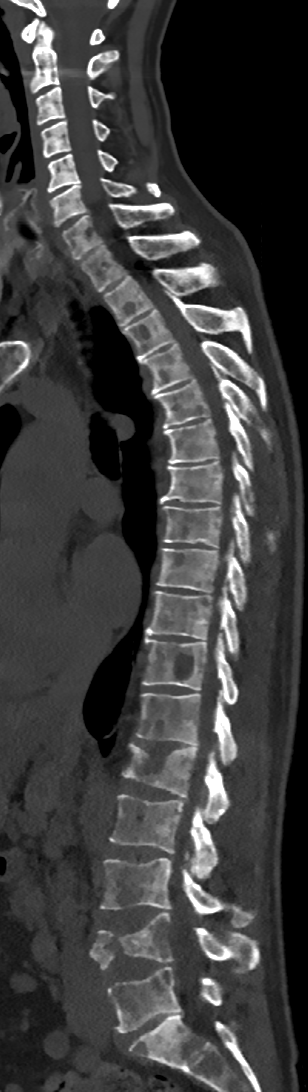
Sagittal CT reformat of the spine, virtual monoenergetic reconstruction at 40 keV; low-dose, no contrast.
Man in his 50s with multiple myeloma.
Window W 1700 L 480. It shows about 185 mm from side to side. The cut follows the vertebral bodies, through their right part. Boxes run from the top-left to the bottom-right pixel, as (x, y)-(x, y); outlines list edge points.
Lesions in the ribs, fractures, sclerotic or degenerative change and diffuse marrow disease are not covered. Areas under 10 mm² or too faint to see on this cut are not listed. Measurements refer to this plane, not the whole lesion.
Levels shown: C1 to L5.
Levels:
C1: (22, 19)-(104, 44); C2: (31, 24)-(118, 92); C3: (36, 86)-(113, 124); C4: (42, 120)-(110, 157); C5: (48, 150)-(116, 191); C6: (50, 179)-(156, 225); C7: (62, 204)-(173, 259); T1: (82, 231)-(198, 290); T2: (104, 264)-(218, 325); T3: (124, 297)-(250, 360); T4: (143, 341)-(266, 406); T5: (155, 370)-(267, 438); T6: (165, 405)-(252, 467); T7: (161, 456)-(253, 514); T8: (162, 495)-(249, 560); T9: (156, 543)-(246, 609); T10: (146, 588)-(238, 653); T11: (142, 637)-(238, 704); T12: (136, 694)-(237, 765); L1: (122, 744)-(229, 822); L2: (110, 795)-(218, 878); L3: (100, 855)-(251, 927); L4: (90, 914)-(258, 971); L5: (107, 967)-(221, 1032)
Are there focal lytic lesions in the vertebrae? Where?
8 x 7 mm lytic lesion, at (124, 302)-(135, 314). 7 x 3 mm lytic lesion, at (159, 276)-(168, 282). 9 x 5 mm lytic lesion, at (139, 325)-(149, 339). Lytic lesion, 10 x 6 mm, at (159, 370)-(169, 385). 6 x 4 mm lytic lesion, at (176, 440)-(182, 449). Lytic lesion, 6 x 3 mm, at (182, 526)-(187, 535). 9 x 6 mm lytic lesion, at (174, 553)-(184, 565). Lytic lesion, 5 x 4 mm, at (202, 598)-(209, 605). 18 x 12 mm lytic lesion, at (174, 652)-(193, 681). Lytic lesion, 8 x 5 mm, at (156, 720)-(163, 733). Lytic lesion, 19 x 10 mm, at (136, 757)-(164, 775). 8 x 5 mm lytic lesion, at (134, 813)-(144, 825). 22 x 16 mm lytic lesion, at (116, 879)-(151, 905). Lytic lesion, 14 x 10 mm, at (104, 937)-(125, 955). Lytic lesion, 20 x 12 mm, at (150, 917)-(169, 950). 11 x 6 mm lytic lesion, at (115, 986)-(126, 1004). 11 x 6 mm lytic lesion, in 2 parts (size of the first), (151, 979)-(163, 995) and (164, 970)-(169, 983).
Summary: 17 lytic lesions. Largest: 22 x 16 mm.